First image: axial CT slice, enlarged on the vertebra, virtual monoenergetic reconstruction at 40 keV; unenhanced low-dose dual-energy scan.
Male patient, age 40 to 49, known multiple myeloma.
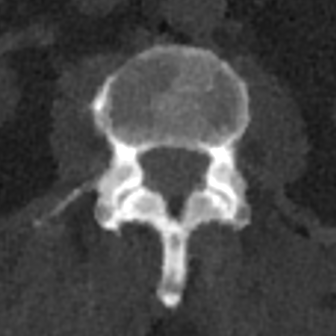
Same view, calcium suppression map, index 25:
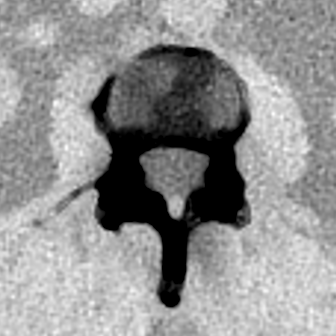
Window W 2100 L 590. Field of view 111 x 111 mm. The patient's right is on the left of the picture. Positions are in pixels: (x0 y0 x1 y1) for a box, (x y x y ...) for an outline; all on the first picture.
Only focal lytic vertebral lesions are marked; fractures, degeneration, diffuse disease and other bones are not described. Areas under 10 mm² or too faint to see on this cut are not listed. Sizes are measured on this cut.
The slice lies in the lumbar spine.
The slice cuts parts of L2 and L3.
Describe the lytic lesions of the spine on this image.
No lytic lesion is recorded on this cut.